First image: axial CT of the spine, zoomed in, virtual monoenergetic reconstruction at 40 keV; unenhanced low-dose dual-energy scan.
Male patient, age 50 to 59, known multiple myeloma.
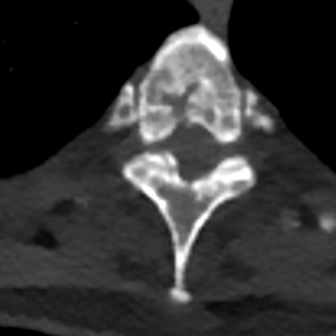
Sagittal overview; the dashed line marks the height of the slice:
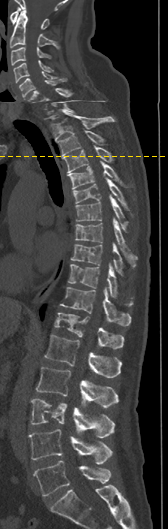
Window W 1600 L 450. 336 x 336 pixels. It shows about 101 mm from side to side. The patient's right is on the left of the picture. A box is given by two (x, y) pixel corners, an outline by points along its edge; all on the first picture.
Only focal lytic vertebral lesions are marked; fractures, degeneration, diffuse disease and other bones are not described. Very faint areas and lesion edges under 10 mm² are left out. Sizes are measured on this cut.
The slice passes through T4.
Vertebra: (123, 38)-(253, 282).
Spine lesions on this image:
| Finding | Size | Location |
|---|---|---|
| lytic lesion | 8 x 7 mm | (162, 93)-(187, 115) |